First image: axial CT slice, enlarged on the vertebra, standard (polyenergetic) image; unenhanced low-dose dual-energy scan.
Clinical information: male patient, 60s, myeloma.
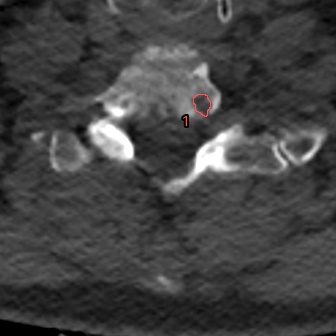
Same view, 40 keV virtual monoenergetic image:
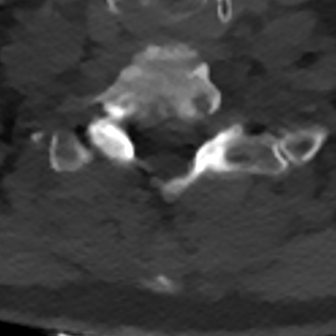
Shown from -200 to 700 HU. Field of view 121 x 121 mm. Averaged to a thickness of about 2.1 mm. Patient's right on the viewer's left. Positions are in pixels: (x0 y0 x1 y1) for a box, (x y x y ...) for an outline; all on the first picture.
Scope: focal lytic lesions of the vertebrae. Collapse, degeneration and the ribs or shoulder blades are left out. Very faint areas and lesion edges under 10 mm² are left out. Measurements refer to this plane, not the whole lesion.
Region: cervical and thoracic spine.
Levels in the slice: C6, C7 and T1.
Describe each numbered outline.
1. Lytic lesion, 8 mm, at (194 95 209 115).